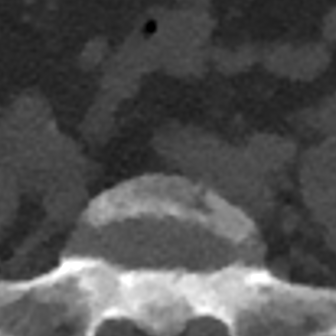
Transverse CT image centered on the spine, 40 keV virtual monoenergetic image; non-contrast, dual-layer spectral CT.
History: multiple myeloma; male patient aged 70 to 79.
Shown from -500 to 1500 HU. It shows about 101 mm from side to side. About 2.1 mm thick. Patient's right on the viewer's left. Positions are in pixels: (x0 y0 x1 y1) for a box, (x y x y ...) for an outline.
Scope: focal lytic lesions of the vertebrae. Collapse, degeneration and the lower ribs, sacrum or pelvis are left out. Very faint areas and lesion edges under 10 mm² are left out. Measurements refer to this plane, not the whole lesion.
The slice lies in the lumbar spine.
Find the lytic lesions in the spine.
No lytic lesion is recorded on this cut.